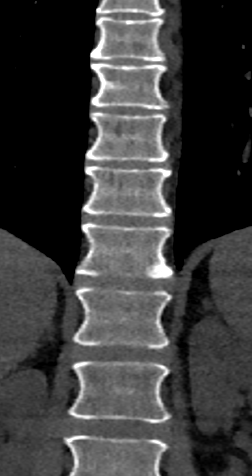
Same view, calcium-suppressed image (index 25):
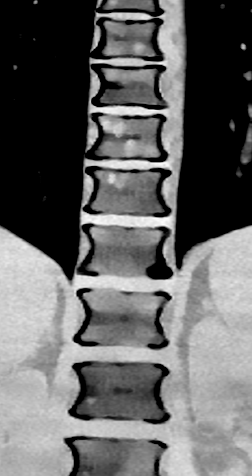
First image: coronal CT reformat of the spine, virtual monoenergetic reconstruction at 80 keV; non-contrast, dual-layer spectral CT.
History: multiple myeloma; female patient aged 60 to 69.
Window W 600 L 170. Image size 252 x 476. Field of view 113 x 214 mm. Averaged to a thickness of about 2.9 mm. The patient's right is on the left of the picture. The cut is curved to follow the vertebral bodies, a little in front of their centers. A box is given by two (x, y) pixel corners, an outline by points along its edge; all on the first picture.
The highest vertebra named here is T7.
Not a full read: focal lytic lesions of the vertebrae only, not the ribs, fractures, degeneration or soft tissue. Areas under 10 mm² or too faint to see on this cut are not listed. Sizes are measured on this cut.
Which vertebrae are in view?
Vertebrae in view: T7 to L3.
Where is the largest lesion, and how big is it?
Focal lytic lesion, 7 mm, at (114, 122)-(125, 136).
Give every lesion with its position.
Focal lytic lesion, 5 mm, at (134, 44)-(144, 50).
Focal lytic lesion, 7 mm, at (114, 122)-(125, 136).
Focal lytic lesion, 4 mm, at (107, 174)-(114, 182).